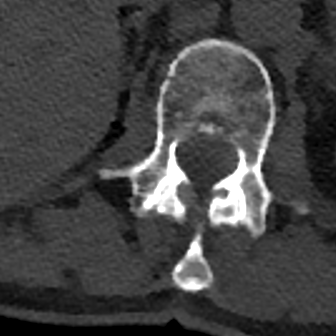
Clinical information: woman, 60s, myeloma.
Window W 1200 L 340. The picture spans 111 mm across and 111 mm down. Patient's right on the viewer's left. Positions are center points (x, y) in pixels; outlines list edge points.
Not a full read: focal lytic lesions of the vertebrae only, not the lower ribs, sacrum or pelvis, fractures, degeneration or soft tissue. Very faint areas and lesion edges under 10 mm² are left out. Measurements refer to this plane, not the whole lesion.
Transverse CT image centered on the spine, 40 keV virtual monoenergetic image; unenhanced low-dose dual-energy scan.
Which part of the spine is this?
Region: thoracic and lumbar spine.
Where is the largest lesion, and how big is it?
10 by 6 mm lytic lesion, outline (173, 102) (183, 107) (184, 110) (174, 113) (176, 117) (174, 127) (167, 131) (165, 130) (165, 113) (169, 110) (168, 105).
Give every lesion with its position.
- 10 by 6 mm lytic lesion, outline (173, 102) (183, 107) (184, 110) (174, 113) (176, 117) (174, 127) (167, 131) (165, 130) (165, 113) (169, 110) (168, 105).
- 7 by 5 mm lytic lesion, at center (254, 82).